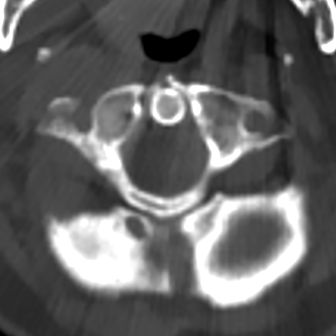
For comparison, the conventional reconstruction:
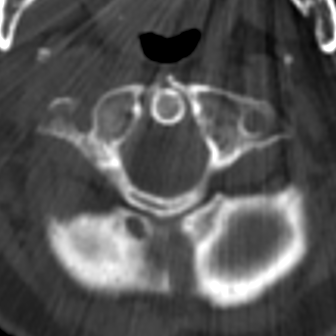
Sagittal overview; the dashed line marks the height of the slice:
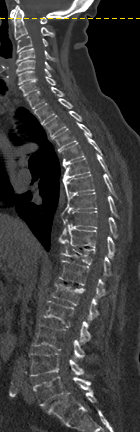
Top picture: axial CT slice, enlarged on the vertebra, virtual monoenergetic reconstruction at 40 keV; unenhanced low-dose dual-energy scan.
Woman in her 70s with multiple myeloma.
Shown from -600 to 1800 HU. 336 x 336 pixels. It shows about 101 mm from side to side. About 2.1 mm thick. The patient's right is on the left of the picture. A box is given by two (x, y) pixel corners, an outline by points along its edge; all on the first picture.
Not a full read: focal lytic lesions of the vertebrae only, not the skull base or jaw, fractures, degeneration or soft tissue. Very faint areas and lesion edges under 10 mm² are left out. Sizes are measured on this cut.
The slice cuts parts of C1 and C2.
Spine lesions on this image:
No lytic lesion was outlined on this cut.